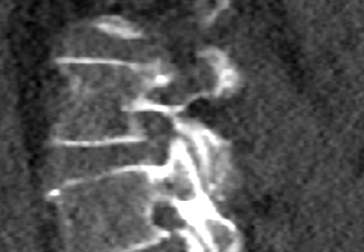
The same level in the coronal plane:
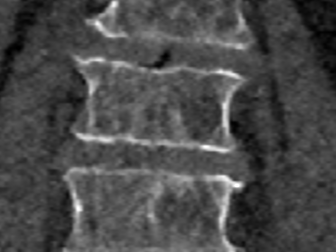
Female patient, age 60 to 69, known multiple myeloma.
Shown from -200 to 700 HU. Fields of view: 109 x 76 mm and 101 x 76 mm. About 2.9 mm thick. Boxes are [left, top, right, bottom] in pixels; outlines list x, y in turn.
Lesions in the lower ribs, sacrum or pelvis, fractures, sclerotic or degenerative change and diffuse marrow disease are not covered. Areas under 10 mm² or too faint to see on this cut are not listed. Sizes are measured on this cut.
Two enlarged CT reformats of a vertebra, sagittal then coronal, conventional reconstruction; non-contrast, dual-layer spectral CT.
Lumbar spine.
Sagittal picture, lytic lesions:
| Finding | Size | Location |
|---|---|---|
| lytic lesion | 1.2 x 0.6 cm | outline [72, 65, 85, 66, 96, 76, 100, 74, 99, 66, 105, 65, 110, 68, 110, 73, 102, 83, 93, 86, 90, 79, 82, 78, 83, 70, 74, 72, 70, 68] |
| lytic lesion | 1.1 x 0.7 cm | [103, 102, 127, 134] |
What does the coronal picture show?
| Finding | Size | Location |
|---|---|---|
| lytic lesion | partly visible | seen as 3 separate areas, [147, 0, 212, 21], [213, 0, 235, 30] and [115, 8, 130, 31] |
| lytic lesion | 0.8 x 0.4 cm | [96, 105, 110, 132] |
| lytic lesion | 1.6 x 1.2 cm | seen as 2 separate areas, of which the first was measured, [180, 89, 222, 140] and [145, 105, 169, 121] |
| lytic lesion | 0.8 x 0.3 cm | [86, 205, 98, 229] |
| lytic lesion | 2.0 x 1.7 cm | [157, 183, 218, 240] |
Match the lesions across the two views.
The lesion at [103, 102, 127, 134] (sagittal) is the one at [96, 105, 110, 132] (coronal): 7 mm front to back, 4 mm side to side, 10 mm tall.